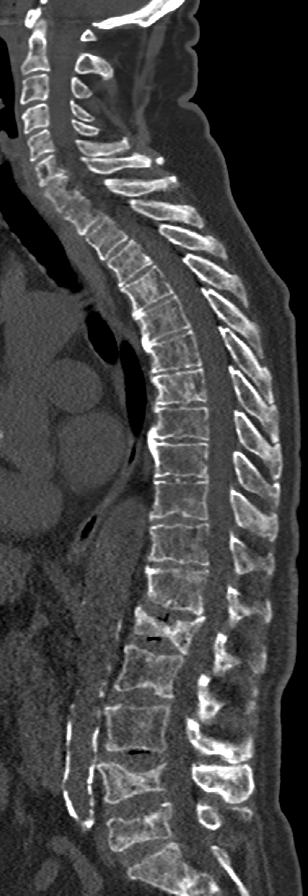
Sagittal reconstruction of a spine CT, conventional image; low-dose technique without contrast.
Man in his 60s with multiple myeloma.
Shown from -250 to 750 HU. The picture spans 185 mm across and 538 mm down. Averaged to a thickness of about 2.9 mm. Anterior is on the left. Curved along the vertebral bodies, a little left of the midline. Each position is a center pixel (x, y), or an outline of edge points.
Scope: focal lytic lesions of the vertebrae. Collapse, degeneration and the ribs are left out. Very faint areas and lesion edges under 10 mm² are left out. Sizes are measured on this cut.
Vertebrae in view: C1 to L5.
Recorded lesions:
| Finding | Size | Location |
|---|---|---|
| lytic lesion | 0.6 x 0.2 cm | center (35, 48) |
| lytic lesion | 0.7 x 0.4 cm | center (28, 94) |
| lytic lesion | 0.8 x 0.5 cm | center (43, 172) |
| lytic lesion | 1.1 x 0.4 cm | center (138, 298) |
| lytic lesion | 1.4 x 0.5 cm | center (159, 283) |
| lytic lesion | 0.8 x 0.5 cm | center (156, 324) |
| lytic lesion | 0.6 x 0.3 cm | center (179, 318) |
| lytic lesion | 0.7 x 0.4 cm | center (188, 341) |
| lytic lesion | 0.6 x 0.4 cm | center (174, 397) |
| lytic lesion | 0.9 x 0.5 cm | center (197, 385) |
| lytic lesion | 1.6 x 1.2 cm | center (173, 422) |
| lytic lesion | 2.2 x 1.5 cm | center (176, 459) |
| lytic lesion | 2.4 x 1.7 cm | center (176, 498) |
| lytic lesion | 1.7 x 1.1 cm | seen as 2 separate areas, of which the first was measured, center (122, 731) and center (155, 728) |
| lytic lesion | 0.6 x 0.3 cm | seen as 2 separate areas, of which the first was measured, center (129, 788) and center (108, 773) |
| lytic lesion | 2.2 x 1.3 cm | outline (112, 822) (121, 822) (126, 826) (133, 822) (137, 822) (139, 824) (142, 824) (144, 827) (143, 830) (141, 830) (139, 833) (134, 833) (131, 836) (123, 836) (119, 834) (115, 837) (116, 844) (114, 844) (111, 842) (111, 838) (114, 836) (114, 828) (110, 826) |